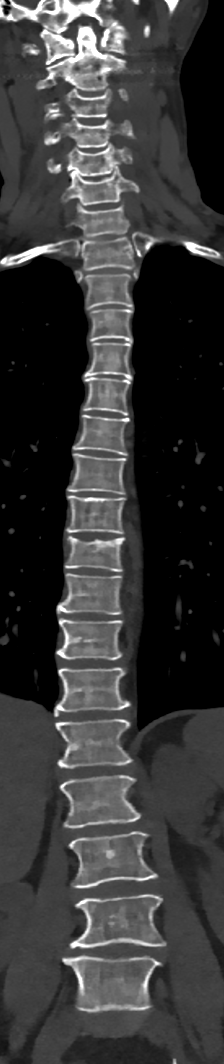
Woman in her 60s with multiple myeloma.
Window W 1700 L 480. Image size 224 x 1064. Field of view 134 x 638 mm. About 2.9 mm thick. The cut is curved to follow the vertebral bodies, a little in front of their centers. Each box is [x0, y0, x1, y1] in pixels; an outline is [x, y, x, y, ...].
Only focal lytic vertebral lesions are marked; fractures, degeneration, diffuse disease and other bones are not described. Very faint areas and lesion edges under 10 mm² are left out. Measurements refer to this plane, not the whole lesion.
Coronal CT reformat of the spine, monoenergetic 40 keV image; non-contrast, dual-layer spectral CT.
Vertebrae in view: C1 to L5.
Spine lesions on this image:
Lytic lesion, 5 mm, at [93, 62, 100, 69]. 9 mm lytic lesion, at [72, 98, 85, 105]. Lytic lesion, 6 mm, at [120, 363, 126, 372]. Lytic lesion, 4 mm, at [85, 507, 89, 513]. 7 mm lytic lesion, at [125, 837, 132, 847]. Lytic lesion, 9 mm, at [105, 925, 111, 938]. Lytic lesion, 7 mm, at [126, 913, 136, 920].
Total: seven lytic lesions.